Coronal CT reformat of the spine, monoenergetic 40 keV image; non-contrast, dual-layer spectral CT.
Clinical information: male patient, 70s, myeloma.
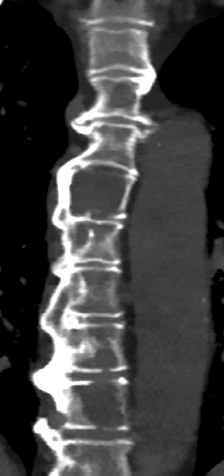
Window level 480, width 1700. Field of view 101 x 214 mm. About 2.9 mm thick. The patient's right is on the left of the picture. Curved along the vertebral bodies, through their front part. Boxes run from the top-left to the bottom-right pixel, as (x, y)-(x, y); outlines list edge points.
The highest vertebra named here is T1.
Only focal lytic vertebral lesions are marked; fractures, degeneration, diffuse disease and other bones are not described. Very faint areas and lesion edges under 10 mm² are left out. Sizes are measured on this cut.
Levels shown: T1 to T10.
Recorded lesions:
Osteolytic lesion, 13 x 11 mm, at (109, 83)-(135, 108).
Osteolytic lesion, 12 x 6 mm, seen as 2 separate areas, of which the first was measured, (106, 150)-(129, 165) and (115, 128)-(131, 141).
Osteolytic lesion, 27 x 19 mm, outline (91, 170) (109, 171) (124, 180) (125, 190) (115, 212) (96, 208) (84, 210) (71, 208) (71, 187) (74, 177) (80, 172).
Osteolytic lesion, 11 x 8 mm, at (69, 224)-(87, 247).
Osteolytic lesion, 12 x 4 mm, at (54, 293)-(66, 317).
Osteolytic lesion, 8 x 5 mm, at (97, 272)-(108, 290).
Osteolytic lesion, 15 x 8 mm, outline (98, 328) (102, 328) (101, 333) (105, 336) (112, 352) (110, 357) (103, 360) (96, 360) (95, 358) (95, 353) (104, 347) (105, 342) (104, 340) (98, 340) (94, 335) (95, 330).
Osteolytic lesion, 27 x 18 mm, outline (91, 384) (112, 384) (115, 387) (114, 395) (122, 416) (120, 424) (116, 427) (94, 424) (83, 413) (84, 404) (74, 391) (74, 386).